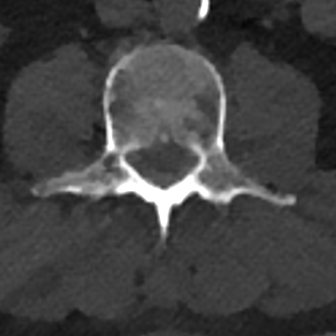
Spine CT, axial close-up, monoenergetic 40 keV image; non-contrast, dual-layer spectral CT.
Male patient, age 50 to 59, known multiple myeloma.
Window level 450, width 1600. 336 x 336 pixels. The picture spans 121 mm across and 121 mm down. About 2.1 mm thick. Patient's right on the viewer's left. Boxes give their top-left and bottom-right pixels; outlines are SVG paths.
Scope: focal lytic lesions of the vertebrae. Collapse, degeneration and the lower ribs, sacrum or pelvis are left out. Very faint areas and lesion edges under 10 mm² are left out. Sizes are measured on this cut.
Region: lumbar spine.
Vertebra: x1=33 y1=45 x2=295 y2=230.
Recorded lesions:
[{"label": "focal osteolytic lesion", "size": "9 mm", "location": "outline M118 97L127 103V110L131 117L126 120L114 116L109 110V106Z"},
{"label": "focal osteolytic lesion", "size": "19 mm", "location": "seen as 2 separate areas, of which the first was measured, outline M213 91L217 94V123L205 143L199 138V132L205 129L209 122L204 118V114L196 108L194 97L208 96Z and x1=182 y1=118 x2=197 y2=131"}]